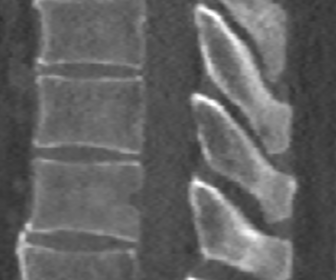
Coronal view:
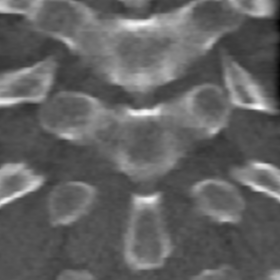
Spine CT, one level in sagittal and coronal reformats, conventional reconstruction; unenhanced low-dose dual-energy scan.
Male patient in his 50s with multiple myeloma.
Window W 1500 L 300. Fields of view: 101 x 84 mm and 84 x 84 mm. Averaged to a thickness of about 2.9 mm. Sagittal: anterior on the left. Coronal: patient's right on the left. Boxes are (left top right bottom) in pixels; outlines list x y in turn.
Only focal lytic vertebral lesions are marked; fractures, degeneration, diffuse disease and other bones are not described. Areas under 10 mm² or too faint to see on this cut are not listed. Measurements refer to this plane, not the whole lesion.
Region: thoracic spine.
Centered on T9. Also in view: T7, T8, T10 and T11.
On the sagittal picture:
- Lytic lesion, 12 mm, outline (205 114 210 114 216 120 225 143 208 145 208 126 198 119 198 115).
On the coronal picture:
- Lytic lesion, 11 mm, at (131 124 155 154).
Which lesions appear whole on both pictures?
The lesion at (198 114 226 146) (sagittal) is the one at (131 124 155 154) (coronal): 8 mm front to back, 7 mm side to side, 10 mm tall.